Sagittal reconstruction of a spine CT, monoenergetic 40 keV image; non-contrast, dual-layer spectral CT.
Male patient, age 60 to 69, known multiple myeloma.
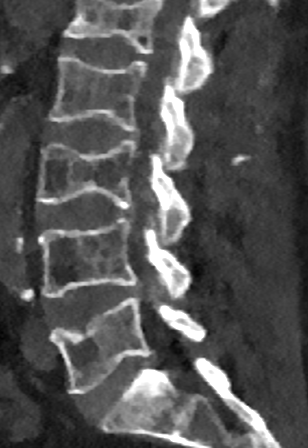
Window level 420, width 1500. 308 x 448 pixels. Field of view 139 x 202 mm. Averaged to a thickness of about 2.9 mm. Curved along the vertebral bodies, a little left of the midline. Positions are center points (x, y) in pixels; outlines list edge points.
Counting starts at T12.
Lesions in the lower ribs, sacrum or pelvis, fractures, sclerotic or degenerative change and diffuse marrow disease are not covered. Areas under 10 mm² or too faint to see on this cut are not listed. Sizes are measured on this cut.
Levels shown: T12 to L5.
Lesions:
| Label | Size on this cut | Position |
|---|---|---|
| lytic lesion | 8 x 5 mm | in 2 parts (size of the first), center (125, 20) and center (92, 16) |
| lytic lesion | 5 x 3 mm | center (142, 40) |
| lytic lesion | 8 x 6 mm | center (115, 85) |
| lytic lesion | 22 x 14 mm | in 2 parts (size of the first), outline (121, 153) (128, 153) (126, 162) (128, 167) (114, 188) (105, 188) (98, 185) (93, 178) (92, 173) (87, 177) (90, 171) (89, 167) (96, 169) (101, 162) (108, 159) (117, 164) (119, 161) (119, 154) and outline (52, 159) (67, 159) (68, 166) (65, 175) (65, 189) (58, 189) (53, 195) (45, 189) (45, 175) (47, 171) (45, 162) |
| lytic lesion | 22 x 18 mm | in 2 parts (size of the first), outline (62, 238) (75, 240) (74, 253) (83, 260) (83, 265) (89, 267) (89, 269) (84, 277) (69, 281) (65, 285) (58, 285) (50, 274) (49, 243) and center (114, 236) |
| lytic lesion | 18 x 14 mm | outline (88, 338) (91, 338) (98, 347) (98, 355) (96, 359) (89, 364) (89, 375) (85, 378) (80, 370) (73, 367) (66, 345) (67, 343) (79, 344) |